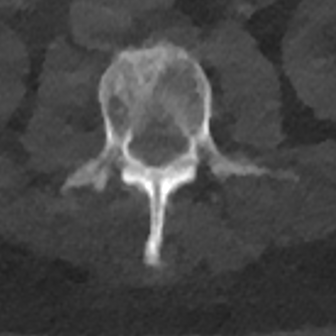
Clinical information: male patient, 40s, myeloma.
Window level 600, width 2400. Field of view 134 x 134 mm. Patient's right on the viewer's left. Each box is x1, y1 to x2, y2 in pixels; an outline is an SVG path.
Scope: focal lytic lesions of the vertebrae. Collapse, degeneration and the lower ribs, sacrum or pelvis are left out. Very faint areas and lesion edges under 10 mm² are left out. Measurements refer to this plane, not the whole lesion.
Axial CT slice, enlarged on the vertebra, 40 keV virtual monoenergetic image; low-dose technique without contrast.
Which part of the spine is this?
The slice lies in the lumbar spine.
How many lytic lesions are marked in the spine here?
Two lytic lesions.
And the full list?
- 12 by 7 mm lytic lesion, at x1=109 y1=95 x2=127 y2=125.
- 20 by 15 mm lytic lesion, outline M190 65L191 76L196 82L193 90L201 100L198 103L191 104L187 94H180L169 89L170 85L168 83L163 89L155 88L158 83V76L160 74L164 75L169 68H177L181 72Z.